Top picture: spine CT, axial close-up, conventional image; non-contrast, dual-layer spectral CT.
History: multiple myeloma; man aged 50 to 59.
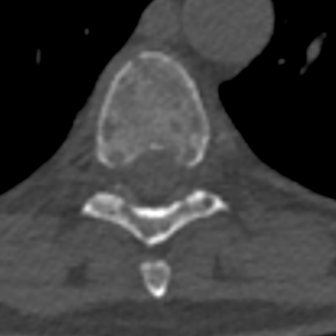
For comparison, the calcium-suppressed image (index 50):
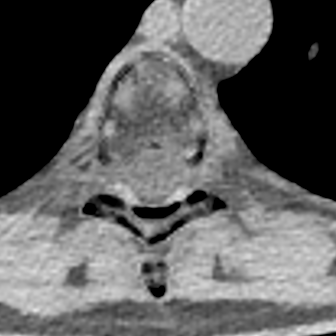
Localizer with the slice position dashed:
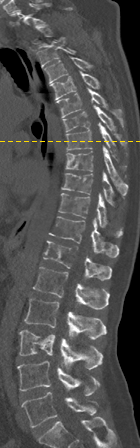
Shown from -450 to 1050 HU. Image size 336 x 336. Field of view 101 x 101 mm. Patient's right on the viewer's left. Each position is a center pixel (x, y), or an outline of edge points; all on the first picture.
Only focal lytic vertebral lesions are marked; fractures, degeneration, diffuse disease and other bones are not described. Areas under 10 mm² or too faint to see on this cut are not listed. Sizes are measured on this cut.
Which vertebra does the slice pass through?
Levels in the slice: T6 and T7.
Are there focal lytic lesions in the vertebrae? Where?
0.6 x 0.3 cm focal osteolytic lesion, at center (108, 129).
0.7 x 0.6 cm focal osteolytic lesion, in 2 parts (size of the first), center (124, 95) and center (142, 67).
0.5 x 0.2 cm focal osteolytic lesion, at center (194, 124).